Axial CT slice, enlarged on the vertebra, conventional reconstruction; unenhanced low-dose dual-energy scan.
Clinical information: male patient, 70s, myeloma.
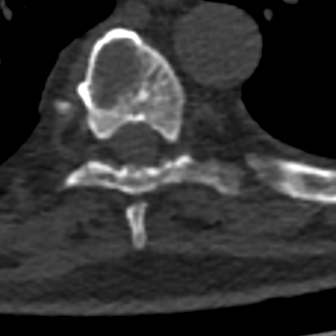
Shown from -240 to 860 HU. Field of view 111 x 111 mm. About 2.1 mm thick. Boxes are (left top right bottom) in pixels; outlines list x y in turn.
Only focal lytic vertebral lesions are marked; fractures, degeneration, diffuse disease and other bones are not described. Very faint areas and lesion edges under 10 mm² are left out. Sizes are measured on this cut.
Thoracic spine.
The vertebra's cross-section is at (63 29 238 193).
Spine lesions on this image:
22 mm focal osteolytic lesion, outline (116 41 122 41 134 50 141 67 134 81 125 87 111 104 100 105 94 97 94 93 100 89 94 82 94 69 100 51).